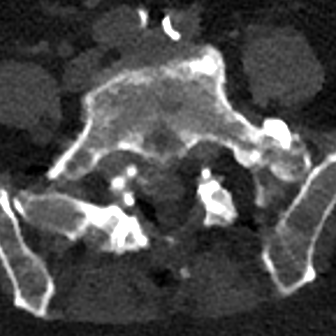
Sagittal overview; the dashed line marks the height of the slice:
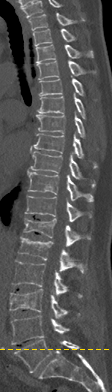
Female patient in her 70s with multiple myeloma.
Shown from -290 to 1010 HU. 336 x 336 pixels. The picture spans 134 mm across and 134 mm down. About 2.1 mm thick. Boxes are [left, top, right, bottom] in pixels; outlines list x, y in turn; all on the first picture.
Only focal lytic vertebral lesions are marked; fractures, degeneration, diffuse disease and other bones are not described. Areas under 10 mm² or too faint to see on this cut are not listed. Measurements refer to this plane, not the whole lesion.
Top picture: spine CT, axial close-up, virtual monoenergetic reconstruction at 40 keV; low-dose technique without contrast.
The slice passes through L5.
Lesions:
1.6 x 0.8 cm focal osteolytic lesion, outline [153, 130, 156, 130, 158, 135, 160, 133, 166, 135, 168, 131, 170, 137, 175, 137, 184, 146, 177, 147, 173, 152, 166, 148, 161, 151, 162, 145, 160, 143, 155, 144, 151, 138, 144, 146, 144, 139, 146, 137, 149, 138].
Total: one focal osteolytic lesion.